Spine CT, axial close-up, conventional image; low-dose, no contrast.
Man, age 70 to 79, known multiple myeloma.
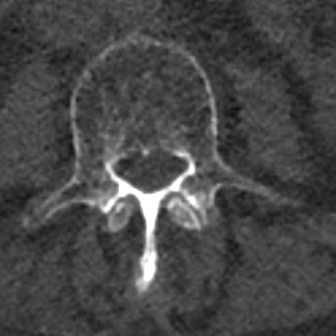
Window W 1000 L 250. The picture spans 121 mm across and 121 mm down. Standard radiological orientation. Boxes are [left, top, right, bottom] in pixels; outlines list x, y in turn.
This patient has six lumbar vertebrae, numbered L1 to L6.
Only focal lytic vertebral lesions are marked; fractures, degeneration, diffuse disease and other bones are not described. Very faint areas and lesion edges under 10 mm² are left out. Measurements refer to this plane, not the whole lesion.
Region: lumbar spine.
Levels in the slice: L3 and L4.
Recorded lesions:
[{"label": "lytic lesion", "size": "4.9 x 3.5 cm", "location": "in 2 parts (size of the first), outline [131, 45, 166, 48, 174, 64, 165, 70, 169, 75, 185, 75, 185, 68, 191, 67, 192, 76, 202, 79, 195, 91, 194, 108, 207, 108, 210, 117, 198, 142, 187, 138, 191, 129, 182, 122, 179, 98, 164, 90, 162, 81, 149, 71, 140, 76, 142, 87, 136, 101, 128, 100, 129, 86, 124, 79, 116, 81, 115, 92, 104, 83, 97, 89, 102, 113, 94, 119, 96, 133, 91, 141, 84, 141, 76, 125, 76, 97, 89, 87, 93, 70, 103, 67, 120, 48] and outline [147, 116, 153, 119, 156, 135, 149, 142, 143, 143, 137, 139, 126, 147, 127, 131, 129, 129, 137, 131]"}]